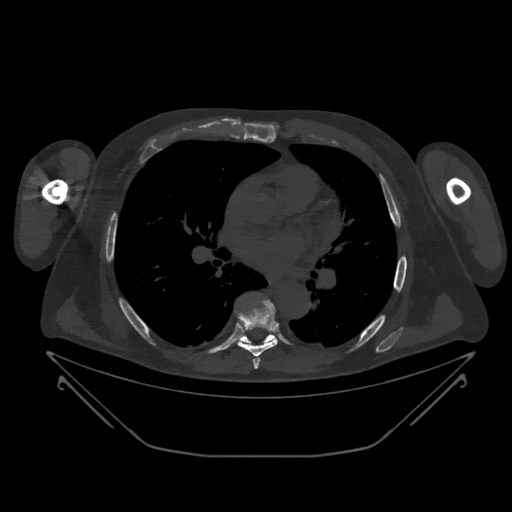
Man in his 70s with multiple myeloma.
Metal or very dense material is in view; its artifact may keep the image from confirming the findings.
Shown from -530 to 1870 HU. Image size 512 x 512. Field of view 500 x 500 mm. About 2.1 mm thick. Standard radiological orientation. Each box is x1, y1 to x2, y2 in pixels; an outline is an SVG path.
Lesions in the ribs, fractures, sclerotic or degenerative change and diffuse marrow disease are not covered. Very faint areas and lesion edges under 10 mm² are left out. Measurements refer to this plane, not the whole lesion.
Axial CT slice of the trunk, 40 keV virtual monoenergetic image; low-dose, no contrast.
Region: thoracic spine.
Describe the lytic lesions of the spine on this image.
No focal lytic lesion is marked on this image.